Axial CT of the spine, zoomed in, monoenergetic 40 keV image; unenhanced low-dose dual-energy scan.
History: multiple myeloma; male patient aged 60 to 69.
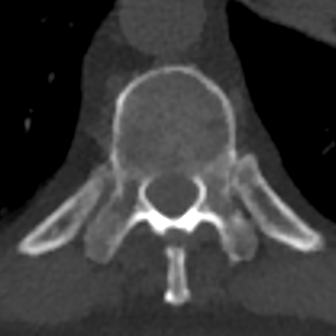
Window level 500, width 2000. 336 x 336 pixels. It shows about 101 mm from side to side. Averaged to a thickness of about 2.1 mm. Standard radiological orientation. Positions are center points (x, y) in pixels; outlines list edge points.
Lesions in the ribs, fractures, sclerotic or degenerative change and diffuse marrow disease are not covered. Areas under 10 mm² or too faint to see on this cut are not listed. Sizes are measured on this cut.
Thoracic spine.
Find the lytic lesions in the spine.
10 x 4 mm focal lytic lesion, at center (126, 198).
Total: one focal lytic lesion.